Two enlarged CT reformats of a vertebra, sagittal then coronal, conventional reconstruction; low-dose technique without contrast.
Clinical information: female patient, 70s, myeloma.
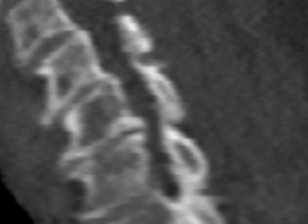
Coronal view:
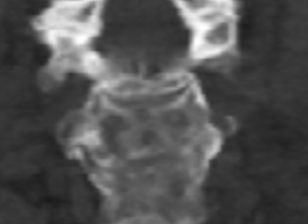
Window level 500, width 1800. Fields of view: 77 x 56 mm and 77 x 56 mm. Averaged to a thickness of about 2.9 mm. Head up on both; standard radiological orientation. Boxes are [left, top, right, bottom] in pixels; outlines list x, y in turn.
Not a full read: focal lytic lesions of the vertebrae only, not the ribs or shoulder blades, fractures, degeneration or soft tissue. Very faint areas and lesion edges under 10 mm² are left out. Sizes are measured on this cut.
Cervical and thoracic spine.
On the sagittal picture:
Focal osteolytic lesion, 9 x 6 mm, at [84, 101, 108, 138].
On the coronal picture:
- Focal osteolytic lesion, 9 x 6 mm, at [100, 116, 126, 152].
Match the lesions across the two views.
Sagittal [84, 101, 108, 138] matches coronal [100, 116, 126, 152]; AP 6 mm, transverse 7 mm, craniocaudal 9 mm.